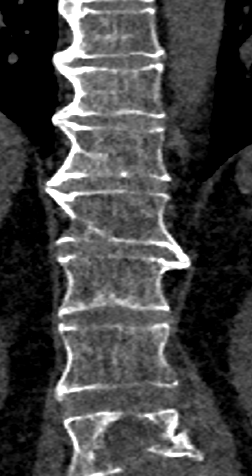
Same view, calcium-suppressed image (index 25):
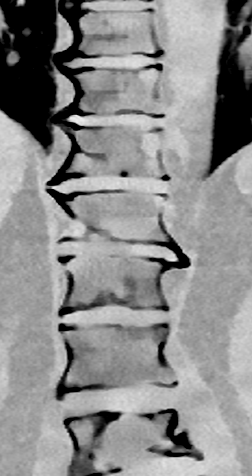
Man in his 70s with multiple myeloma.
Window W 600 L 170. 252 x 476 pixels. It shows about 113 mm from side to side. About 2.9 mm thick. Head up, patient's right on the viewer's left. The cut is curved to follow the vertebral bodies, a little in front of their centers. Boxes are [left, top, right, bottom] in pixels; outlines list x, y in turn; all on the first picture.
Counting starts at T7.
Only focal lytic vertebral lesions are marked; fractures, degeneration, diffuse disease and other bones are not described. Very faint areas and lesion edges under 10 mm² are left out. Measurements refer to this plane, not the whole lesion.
Top picture: coronal reconstruction of a spine CT, standard (polyenergetic) image; low-dose, no contrast.
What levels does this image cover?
The image shows T7 to L2.
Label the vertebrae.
T7: [58, 0, 151, 5]
T8: [54, 6, 162, 62]
T9: [54, 64, 164, 117]
T10: [48, 119, 168, 184]
T11: [48, 190, 186, 259]
T12: [58, 254, 188, 314]
L1: [56, 324, 178, 396]
L2: [63, 409, 202, 475]
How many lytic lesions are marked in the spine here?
Seven lytic lesions.
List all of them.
- 0.7 x 0.4 cm lytic lesion, at [128, 20, 142, 29].
- 1.0 x 0.8 cm lytic lesion, at [76, 131, 94, 149].
- 1.1 x 0.8 cm lytic lesion, at [141, 133, 157, 156].
- 0.8 x 0.6 cm lytic lesion, at [70, 220, 85, 235].
- 0.5 x 0.4 cm lytic lesion, at [113, 227, 122, 236].
- 0.5 x 0.4 cm lytic lesion, at [136, 284, 144, 293].
- 3.6 x 2.1 cm lytic lesion, outline [123, 416, 132, 416, 159, 425, 159, 435, 170, 442, 170, 445, 161, 446, 150, 440, 142, 453, 132, 457, 126, 464, 107, 462, 104, 468, 98, 468, 94, 462, 95, 455, 104, 447, 102, 436, 114, 421].